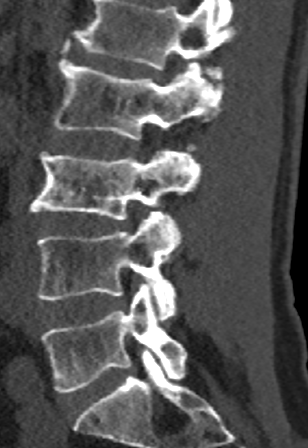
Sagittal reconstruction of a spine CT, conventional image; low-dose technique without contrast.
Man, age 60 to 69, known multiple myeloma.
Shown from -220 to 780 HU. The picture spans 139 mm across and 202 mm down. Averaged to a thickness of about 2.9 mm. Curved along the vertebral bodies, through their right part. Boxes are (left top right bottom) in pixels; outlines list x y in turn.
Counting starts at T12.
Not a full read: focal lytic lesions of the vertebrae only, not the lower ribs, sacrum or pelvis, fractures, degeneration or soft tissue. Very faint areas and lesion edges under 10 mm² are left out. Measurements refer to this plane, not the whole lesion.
Vertebrae in view: T12 to L5.
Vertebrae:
T12: (217 0 232 25)
L1: (64 0 233 79)
L2: (55 60 221 139)
L3: (31 150 199 220)
L4: (37 212 180 320)
L5: (42 284 186 391)
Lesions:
- Lytic lesion, 10 mm, at (181 28 203 45).
- Lytic lesion, 13 mm, seen as 2 separate areas, of which the first was measured, (101 88 119 113) and (135 95 146 106).
- Lytic lesion, 14 mm, outline (97 177 101 182 102 188 109 190 108 193 100 195 96 192 91 196 95 201 95 205 86 206 85 192 88 186 98 186 96 182).
- Lytic lesion, 4 mm, at (111 204 119 212).
- Lytic lesion, 8 mm, at (138 181 156 194).